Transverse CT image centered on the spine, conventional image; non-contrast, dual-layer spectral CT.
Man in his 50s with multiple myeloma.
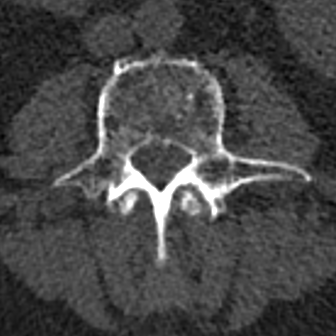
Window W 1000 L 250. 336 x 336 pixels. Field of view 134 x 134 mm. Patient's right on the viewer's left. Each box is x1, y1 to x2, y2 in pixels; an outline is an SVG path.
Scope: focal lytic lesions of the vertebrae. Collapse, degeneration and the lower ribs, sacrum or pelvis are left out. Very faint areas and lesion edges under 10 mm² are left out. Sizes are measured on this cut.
Region: lumbar spine.
Levels in the slice: L3 and L4.
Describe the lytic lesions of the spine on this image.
[{"label": "osteolytic lesion", "size": "6 mm", "location": "x1=104 y1=115 x2=118 y2=129"},
{"label": "osteolytic lesion", "size": "7 mm", "location": "x1=195 y1=91 x2=207 y2=108"}]